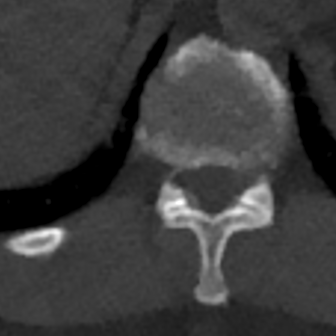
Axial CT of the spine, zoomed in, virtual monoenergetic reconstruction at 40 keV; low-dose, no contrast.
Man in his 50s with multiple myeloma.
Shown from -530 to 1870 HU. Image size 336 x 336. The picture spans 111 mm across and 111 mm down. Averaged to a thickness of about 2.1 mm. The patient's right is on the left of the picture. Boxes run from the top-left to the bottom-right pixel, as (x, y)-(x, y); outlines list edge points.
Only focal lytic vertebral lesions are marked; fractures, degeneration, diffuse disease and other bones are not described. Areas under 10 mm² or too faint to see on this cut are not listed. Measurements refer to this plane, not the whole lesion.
Thoracic spine.
The slice cuts parts of T11 and T12.
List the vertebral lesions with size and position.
No lytic lesion was outlined on this cut.